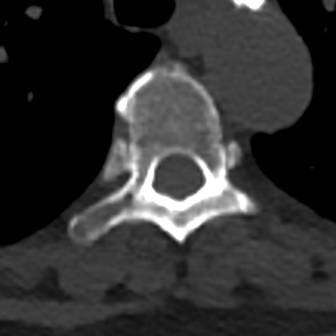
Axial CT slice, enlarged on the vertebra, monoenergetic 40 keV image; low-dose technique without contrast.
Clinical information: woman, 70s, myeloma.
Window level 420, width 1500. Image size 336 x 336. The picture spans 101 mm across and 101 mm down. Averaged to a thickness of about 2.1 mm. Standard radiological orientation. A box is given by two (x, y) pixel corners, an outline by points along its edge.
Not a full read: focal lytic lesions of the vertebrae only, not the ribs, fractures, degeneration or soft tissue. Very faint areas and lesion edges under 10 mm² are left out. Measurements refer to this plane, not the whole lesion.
Thoracic spine.
Vertebra: (71, 67)-(254, 242).
Recorded lesions:
No lytic lesion is recorded on this cut.